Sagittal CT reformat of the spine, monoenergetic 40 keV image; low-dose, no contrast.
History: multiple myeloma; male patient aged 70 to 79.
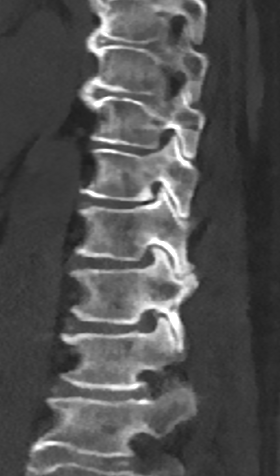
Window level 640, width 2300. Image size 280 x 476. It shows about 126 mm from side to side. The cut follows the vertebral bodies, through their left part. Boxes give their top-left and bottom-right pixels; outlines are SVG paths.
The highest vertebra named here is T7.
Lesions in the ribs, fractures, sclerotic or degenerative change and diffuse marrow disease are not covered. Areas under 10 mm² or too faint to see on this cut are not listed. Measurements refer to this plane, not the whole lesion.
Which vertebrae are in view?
Levels shown: T7 to L3.
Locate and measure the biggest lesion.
Osteolytic lesion, 8 by 6 mm, at x1=157 y1=284 x2=174 y2=296.
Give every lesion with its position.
Osteolytic lesion, 5 by 3 mm, at x1=164 y1=221 x2=174 y2=229.
Osteolytic lesion, 8 by 6 mm, at x1=157 y1=284 x2=174 y2=296.